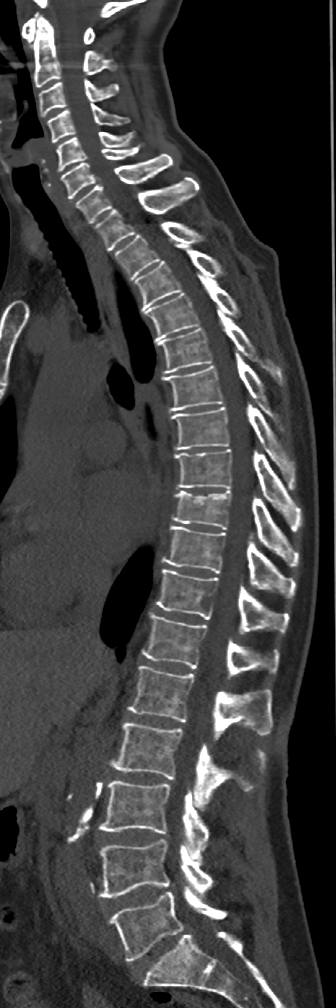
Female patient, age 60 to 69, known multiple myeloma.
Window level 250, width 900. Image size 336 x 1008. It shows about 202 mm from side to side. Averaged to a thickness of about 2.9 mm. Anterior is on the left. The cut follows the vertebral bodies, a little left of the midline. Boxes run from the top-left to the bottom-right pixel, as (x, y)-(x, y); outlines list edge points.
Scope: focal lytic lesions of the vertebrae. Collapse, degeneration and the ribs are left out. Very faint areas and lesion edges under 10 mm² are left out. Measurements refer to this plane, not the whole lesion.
Spine CT, sagittal reformat, standard (polyenergetic) image; non-contrast, dual-layer spectral CT.
Levels shown: C1 to L5.
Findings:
| Label | Size on this cut | Position |
|---|---|---|
| lytic lesion | 5 x 3 mm | (62, 153)-(67, 159) |
| lytic lesion | 8 x 2 mm | (93, 195)-(106, 198) |
| lytic lesion | 7 x 3 mm | (147, 290)-(152, 301) |
| lytic lesion | 9 x 3 mm | (161, 317)-(166, 331) |
| lytic lesion | 5 x 3 mm | (168, 341)-(175, 346) |
| lytic lesion | 5 x 3 mm | (217, 537)-(223, 543) |
| lytic lesion | 10 x 7 mm | (200, 597)-(212, 611) |
| lytic lesion | 8 x 5 mm | (133, 863)-(145, 871) |
| lytic lesion | 5 x 3 mm | seen as 2 separate areas, of which the first was measured, (163, 904)-(169, 910) and (169, 920)-(174, 926) |